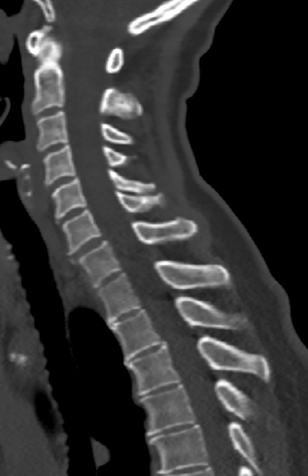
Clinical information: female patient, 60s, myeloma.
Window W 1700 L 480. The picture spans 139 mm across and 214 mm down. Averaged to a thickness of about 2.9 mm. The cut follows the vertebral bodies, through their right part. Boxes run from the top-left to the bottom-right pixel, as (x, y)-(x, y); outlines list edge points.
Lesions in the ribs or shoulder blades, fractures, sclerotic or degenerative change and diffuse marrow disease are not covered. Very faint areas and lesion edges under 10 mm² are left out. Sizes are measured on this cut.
Sagittal CT reformat of the spine, conventional image; low-dose technique without contrast.
The image shows C1 to T6.
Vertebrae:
C1: (26, 27)-(123, 72); C2: (32, 39)-(142, 118); C3: (37, 111)-(131, 150); C4: (43, 145)-(127, 183); C5: (52, 170)-(155, 219); C6: (63, 191)-(164, 253); C7: (78, 217)-(196, 286); T1: (98, 261)-(229, 323); T2: (111, 297)-(244, 360); T3: (128, 336)-(268, 394); T4: (141, 379)-(252, 434); T5: (150, 422)-(260, 474); T6: (169, 466)-(253, 475)
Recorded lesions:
No lytic lesion was outlined on this cut.